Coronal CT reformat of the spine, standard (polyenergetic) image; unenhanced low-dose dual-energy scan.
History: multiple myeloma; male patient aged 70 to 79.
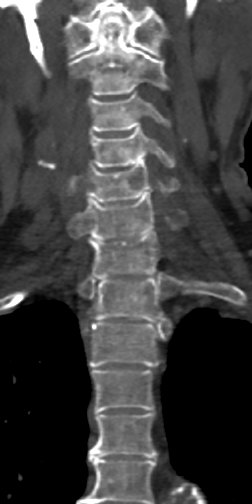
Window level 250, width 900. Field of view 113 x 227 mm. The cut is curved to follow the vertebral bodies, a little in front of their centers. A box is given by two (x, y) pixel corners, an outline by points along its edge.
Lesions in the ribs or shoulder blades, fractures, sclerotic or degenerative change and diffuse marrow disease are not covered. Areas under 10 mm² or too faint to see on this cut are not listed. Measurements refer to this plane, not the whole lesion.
Vertebrae in view: C1 to T5.
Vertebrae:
C1: (64, 8)-(165, 56)
C2: (68, 15)-(165, 95)
C3: (87, 95)-(169, 132)
C4: (90, 128)-(173, 167)
C5: (68, 161)-(179, 201)
C6: (66, 193)-(179, 241)
C7: (89, 232)-(160, 278)
T1: (92, 278)-(161, 320)
T2: (88, 323)-(159, 366)
T3: (92, 370)-(153, 411)
T4: (90, 414)-(156, 456)
T5: (79, 458)-(155, 503)
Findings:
0.9 x 0.4 cm osteolytic lesion, at (139, 70)-(157, 79). Osteolytic lesion, 0.8 x 0.7 cm, at (128, 172)-(143, 189); mean about 130 HU. 0.8 x 0.3 cm osteolytic lesion, at (138, 465)-(145, 482).
Summary: three osteolytic lesions.